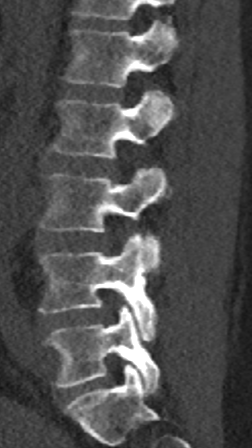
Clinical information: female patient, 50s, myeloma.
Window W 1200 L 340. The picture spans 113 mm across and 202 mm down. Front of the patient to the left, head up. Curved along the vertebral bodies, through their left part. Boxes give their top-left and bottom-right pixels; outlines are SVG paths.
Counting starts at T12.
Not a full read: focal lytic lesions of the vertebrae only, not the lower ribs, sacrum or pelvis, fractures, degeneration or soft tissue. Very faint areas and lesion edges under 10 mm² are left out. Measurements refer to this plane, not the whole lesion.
Sagittal reconstruction of a spine CT, standard (polyenergetic) image; non-contrast, dual-layer spectral CT.
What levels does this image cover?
Levels shown: T12 to L5.
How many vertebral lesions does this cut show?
Two focal osteolytic lesions.
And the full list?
Focal osteolytic lesion, 7 x 3 mm, at x1=95 y1=120 x2=109 y2=127.
Focal osteolytic lesion, 7 x 5 mm, at x1=78 y1=362 x2=89 y2=376.